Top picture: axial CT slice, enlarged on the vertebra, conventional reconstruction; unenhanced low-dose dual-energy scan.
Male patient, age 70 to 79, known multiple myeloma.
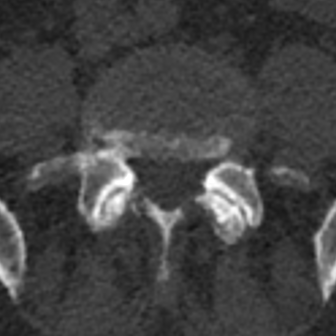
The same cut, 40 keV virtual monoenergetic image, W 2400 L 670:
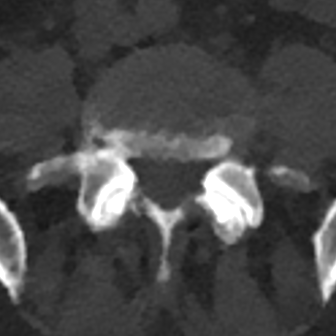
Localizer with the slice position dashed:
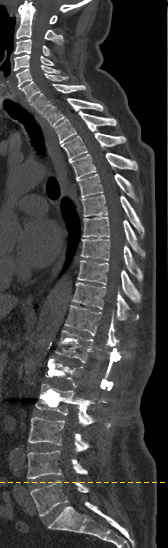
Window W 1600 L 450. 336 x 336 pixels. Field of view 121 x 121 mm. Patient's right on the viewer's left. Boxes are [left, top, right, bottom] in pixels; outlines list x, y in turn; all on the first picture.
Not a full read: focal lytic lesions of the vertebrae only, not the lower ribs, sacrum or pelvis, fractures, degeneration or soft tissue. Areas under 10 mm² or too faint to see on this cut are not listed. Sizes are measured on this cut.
Levels in the slice: L4 and L5.
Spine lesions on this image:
No lytic lesion is recorded on this cut.